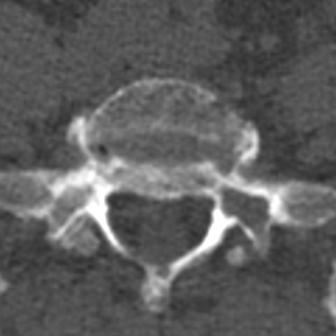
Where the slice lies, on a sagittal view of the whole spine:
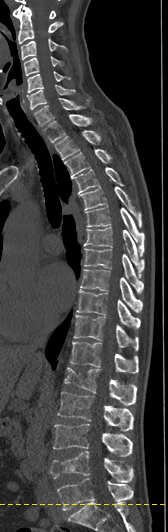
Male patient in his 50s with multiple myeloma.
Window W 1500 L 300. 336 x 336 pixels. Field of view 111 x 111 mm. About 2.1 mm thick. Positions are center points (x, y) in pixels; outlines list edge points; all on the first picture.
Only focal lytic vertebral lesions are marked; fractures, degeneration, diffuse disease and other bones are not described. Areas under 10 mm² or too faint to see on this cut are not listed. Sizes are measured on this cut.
Top picture: axial CT of the spine, zoomed in, conventional image; non-contrast, dual-layer spectral CT.
Level: L5.
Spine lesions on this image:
[{"label": "lytic lesion", "size": "7 x 4 mm", "location": "center (178, 110)"},
{"label": "lytic lesion", "size": "4 x 3 mm", "location": "center (218, 103)"}]